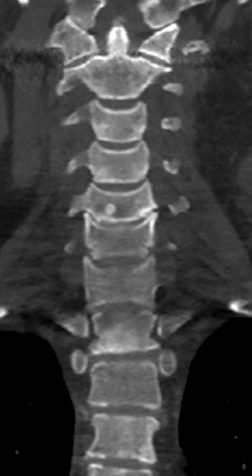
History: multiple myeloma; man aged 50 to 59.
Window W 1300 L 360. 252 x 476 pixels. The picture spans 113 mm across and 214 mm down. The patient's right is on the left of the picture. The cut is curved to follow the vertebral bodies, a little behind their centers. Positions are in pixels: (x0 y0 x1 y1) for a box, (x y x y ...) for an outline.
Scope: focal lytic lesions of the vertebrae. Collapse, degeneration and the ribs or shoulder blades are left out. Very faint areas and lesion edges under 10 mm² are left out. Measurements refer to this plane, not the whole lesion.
Spine CT, coronal reformat, conventional image; unenhanced low-dose dual-energy scan.
The image shows C1 to T4.
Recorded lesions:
Lytic lesion, 0.6 x 0.5 cm, at (116 204 126 215). Lytic lesion, 0.8 x 0.7 cm, at (98 312 113 326). 0.9 x 0.4 cm lytic lesion, at (131 309 149 319).
Summary: three lytic lesions. The largest measures 0.9 x 0.4 cm.